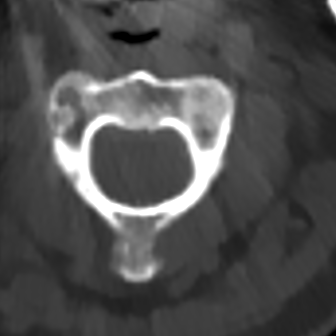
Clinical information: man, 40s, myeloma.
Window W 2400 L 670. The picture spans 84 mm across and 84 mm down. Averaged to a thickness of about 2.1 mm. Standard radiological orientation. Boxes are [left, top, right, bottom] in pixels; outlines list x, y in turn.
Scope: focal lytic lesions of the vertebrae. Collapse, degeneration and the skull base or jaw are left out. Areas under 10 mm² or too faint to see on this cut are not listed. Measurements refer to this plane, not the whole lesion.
Axial CT slice, enlarged on the vertebra, 40 keV virtual monoenergetic image; low-dose technique without contrast.
This is C2.
Vertebra: [40, 71, 233, 281].
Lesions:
| Finding | Size | Location |
|---|---|---|
| lytic lesion | 10 x 5 mm | [140, 83, 174, 105] |